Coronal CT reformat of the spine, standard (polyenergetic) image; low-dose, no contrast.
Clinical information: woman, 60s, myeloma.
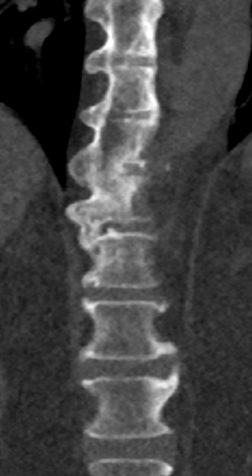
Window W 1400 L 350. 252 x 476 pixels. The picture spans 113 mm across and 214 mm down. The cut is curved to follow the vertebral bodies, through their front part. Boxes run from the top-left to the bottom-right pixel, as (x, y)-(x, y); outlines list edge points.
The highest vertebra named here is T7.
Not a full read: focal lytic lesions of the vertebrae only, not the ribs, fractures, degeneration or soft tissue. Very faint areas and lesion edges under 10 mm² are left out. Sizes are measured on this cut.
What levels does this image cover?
Vertebrae in view: T7 to L3.
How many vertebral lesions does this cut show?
Three osteolytic lesions.
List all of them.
- Osteolytic lesion, partly visible, outline (123, 0) (137, 0) (135, 3) (138, 7) (138, 11) (136, 15) (129, 16) (124, 21) (123, 25) (117, 25) (118, 17) (115, 14).
- Osteolytic lesion, 14 x 10 mm, outline (108, 121) (115, 124) (124, 138) (122, 139) (122, 143) (105, 151) (101, 148) (103, 143) (101, 136).
- Osteolytic lesion, 14 x 8 mm, outline (135, 382) (139, 382) (141, 385) (141, 393) (143, 394) (137, 399) (131, 400) (123, 395) (117, 394) (113, 390) (117, 383) (133, 384).